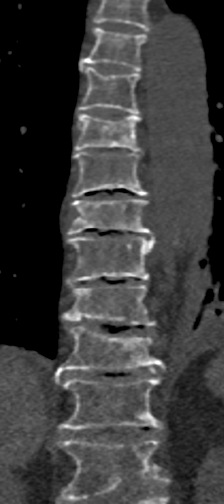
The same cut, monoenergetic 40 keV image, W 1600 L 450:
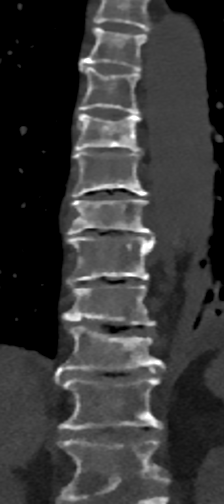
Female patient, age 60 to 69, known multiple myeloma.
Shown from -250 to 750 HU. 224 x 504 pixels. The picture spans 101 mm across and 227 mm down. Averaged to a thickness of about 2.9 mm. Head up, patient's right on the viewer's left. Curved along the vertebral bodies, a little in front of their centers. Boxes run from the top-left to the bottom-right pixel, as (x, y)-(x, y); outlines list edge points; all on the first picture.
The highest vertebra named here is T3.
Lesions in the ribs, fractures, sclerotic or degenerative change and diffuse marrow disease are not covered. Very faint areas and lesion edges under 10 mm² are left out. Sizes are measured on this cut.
Top picture: spine CT, coronal reformat, conventional image; low-dose technique without contrast.
Vertebrae in view: T3 to L2.
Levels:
T3: (94, 0)-(150, 28); T4: (83, 28)-(146, 69); T5: (79, 67)-(138, 112); T6: (75, 115)-(139, 149); T7: (72, 152)-(145, 195); T8: (68, 198)-(148, 232); T9: (68, 237)-(154, 281); T10: (64, 285)-(154, 326); T11: (55, 327)-(163, 376); T12: (60, 378)-(161, 429); L1: (60, 441)-(169, 500); L2: (137, 497)-(167, 503)
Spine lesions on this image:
Partly shown focal osteolytic lesion, at (128, 0)-(142, 21); attenuation near 80 HU.
10 by 7 mm focal osteolytic lesion, in 2 parts (size of the first), (120, 39)-(135, 61) and (98, 41)-(111, 56); attenuation near 80 HU.
6 by 4 mm focal osteolytic lesion, at (87, 130)-(98, 139).
6 by 3 mm focal osteolytic lesion, at (126, 202)-(133, 214).
14 by 10 mm focal osteolytic lesion, at (118, 243)-(139, 268); attenuation near 80 HU.
14 by 10 mm focal osteolytic lesion, at (79, 473)-(107, 494); attenuation near 20 HU.